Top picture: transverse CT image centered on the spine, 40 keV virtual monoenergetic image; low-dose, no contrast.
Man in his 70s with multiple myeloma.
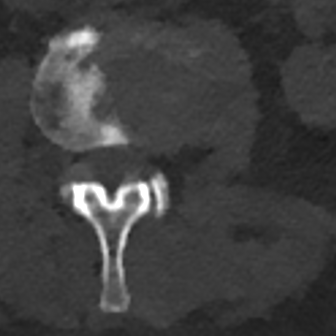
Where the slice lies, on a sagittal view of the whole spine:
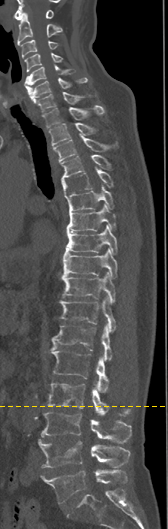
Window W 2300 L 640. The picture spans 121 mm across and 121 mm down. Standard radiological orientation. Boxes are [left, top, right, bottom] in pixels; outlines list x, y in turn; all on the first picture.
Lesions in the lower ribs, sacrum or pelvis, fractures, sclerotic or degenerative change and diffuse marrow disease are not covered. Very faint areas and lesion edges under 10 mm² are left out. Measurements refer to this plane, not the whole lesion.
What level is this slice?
Levels in the slice: L2 and L3.
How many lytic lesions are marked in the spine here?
One lytic lesion.
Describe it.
- 16 x 10 mm lytic lesion, outline [58, 85, 63, 89, 64, 102, 60, 108, 55, 109, 61, 118, 59, 128, 52, 129, 46, 125, 44, 118, 46, 106, 36, 102, 36, 96, 47, 98, 52, 88].